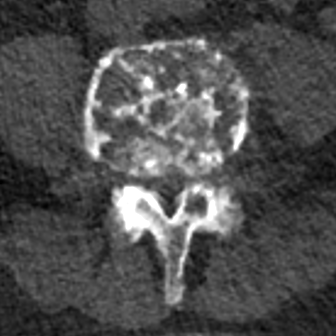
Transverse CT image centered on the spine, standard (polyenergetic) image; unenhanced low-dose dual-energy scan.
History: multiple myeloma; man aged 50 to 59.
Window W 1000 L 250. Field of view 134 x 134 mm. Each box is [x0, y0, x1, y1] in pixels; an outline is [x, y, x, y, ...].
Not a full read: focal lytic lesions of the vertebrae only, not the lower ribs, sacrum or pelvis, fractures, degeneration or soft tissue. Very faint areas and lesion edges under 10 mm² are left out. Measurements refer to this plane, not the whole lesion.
The slice lies in the lumbar spine.
This is L4.
L4 lies at [85, 38, 250, 303].
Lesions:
- Lytic lesion, 20 mm, seen as 2 separate areas, of which the first was measured, [95, 111, 140, 137] and [156, 130, 181, 146].
- Lytic lesion, 18 mm, seen as 2 separate areas, of which the first was measured, [97, 69, 140, 105] and outline [185, 48, 193, 56, 186, 67, 182, 67, 177, 72, 178, 80, 175, 80, 168, 70, 168, 65, 176, 60, 183, 62, 185, 60, 183, 54].
- Lytic lesion, 8 mm, at [187, 199, 206, 210].
- Lytic lesion, 7 mm, at [190, 77, 199, 93].
- Lytic lesion, 23 mm, at [214, 94, 235, 151].